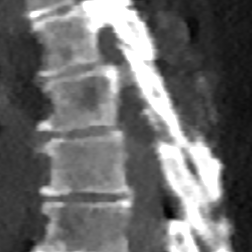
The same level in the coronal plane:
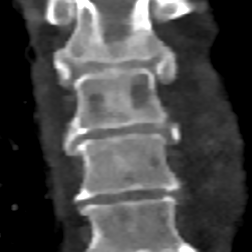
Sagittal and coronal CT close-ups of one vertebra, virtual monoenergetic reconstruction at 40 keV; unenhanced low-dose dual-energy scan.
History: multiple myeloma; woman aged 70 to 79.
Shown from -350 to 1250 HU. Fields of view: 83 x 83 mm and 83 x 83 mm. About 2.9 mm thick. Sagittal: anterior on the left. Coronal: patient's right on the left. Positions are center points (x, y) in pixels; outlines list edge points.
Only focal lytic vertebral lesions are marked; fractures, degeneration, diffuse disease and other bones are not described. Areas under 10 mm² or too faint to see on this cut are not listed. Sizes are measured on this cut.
Region: thoracic spine.
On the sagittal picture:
11 x 7 mm lytic lesion, outline (90, 77) (94, 77) (94, 89) (97, 95) (93, 109) (79, 106) (76, 99) (83, 97) (84, 87) (90, 87) (93, 84).
11 x 9 mm lytic lesion, at center (72, 226).
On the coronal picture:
8 x 5 mm lytic lesion, at center (96, 105).
9 x 5 mm lytic lesion, at center (139, 95).
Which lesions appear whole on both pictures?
Sagittal center (86, 93) matches coronal center (139, 95); AP 7 mm, transverse 5 mm, craniocaudal 11 mm.